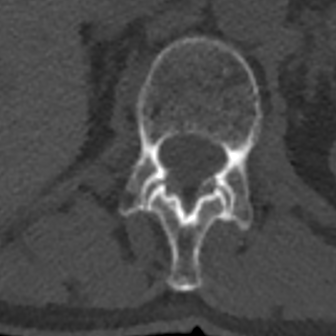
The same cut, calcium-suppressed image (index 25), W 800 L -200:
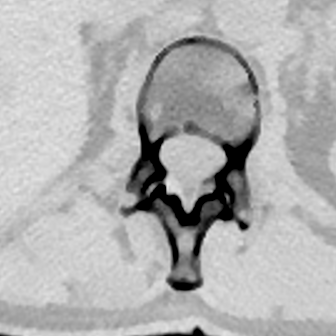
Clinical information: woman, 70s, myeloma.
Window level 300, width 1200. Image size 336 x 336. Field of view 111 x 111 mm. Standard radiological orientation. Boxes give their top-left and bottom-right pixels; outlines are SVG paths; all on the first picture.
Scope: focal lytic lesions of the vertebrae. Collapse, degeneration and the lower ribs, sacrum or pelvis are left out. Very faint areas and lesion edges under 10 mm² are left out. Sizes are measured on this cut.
Top picture: transverse CT image centered on the spine, 80 keV virtual monoenergetic image; non-contrast, dual-layer spectral CT.
The slice lies in the thoracic and lumbar spine.
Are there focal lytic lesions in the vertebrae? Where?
5 mm lytic lesion, at x1=151 y1=103 x2=160 y2=117. Lytic lesion, 9 mm, at x1=223 y1=61 x2=247 y2=87.
Total: two lytic lesions. The largest measures 9 mm.